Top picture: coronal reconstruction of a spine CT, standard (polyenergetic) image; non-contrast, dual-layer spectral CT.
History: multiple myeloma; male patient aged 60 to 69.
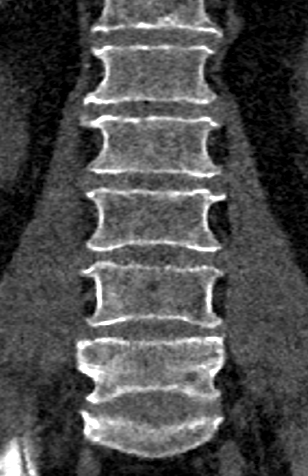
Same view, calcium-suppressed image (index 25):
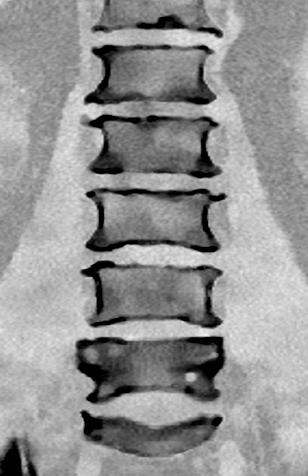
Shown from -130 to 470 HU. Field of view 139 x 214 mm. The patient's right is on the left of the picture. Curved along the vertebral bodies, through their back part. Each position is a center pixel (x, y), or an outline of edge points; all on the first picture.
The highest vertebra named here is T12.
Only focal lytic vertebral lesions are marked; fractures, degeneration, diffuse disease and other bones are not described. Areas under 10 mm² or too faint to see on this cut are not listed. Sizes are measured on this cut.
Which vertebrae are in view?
Vertebrae in view: T12 to L5.
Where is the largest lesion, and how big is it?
16 mm focal lytic lesion, at center (186, 139); about 70 HU inside.
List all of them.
- 16 mm focal lytic lesion, at center (186, 139); about 70 HU inside.
- 7 mm focal lytic lesion, at center (197, 304).
- 5 mm focal lytic lesion, at center (191, 377).